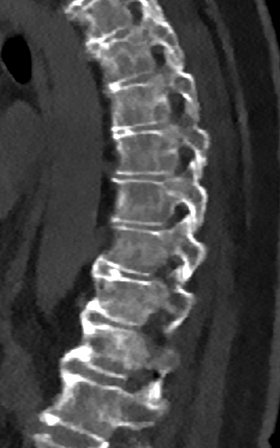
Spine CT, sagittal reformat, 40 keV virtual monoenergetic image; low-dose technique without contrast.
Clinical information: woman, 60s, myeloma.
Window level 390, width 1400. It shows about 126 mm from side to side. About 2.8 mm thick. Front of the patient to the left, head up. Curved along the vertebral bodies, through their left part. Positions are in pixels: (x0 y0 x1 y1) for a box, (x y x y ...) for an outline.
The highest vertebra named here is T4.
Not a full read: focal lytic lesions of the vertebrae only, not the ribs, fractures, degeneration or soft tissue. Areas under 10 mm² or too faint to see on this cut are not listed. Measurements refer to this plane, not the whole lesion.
Levels shown: T4 to L1.
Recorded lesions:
[{"label": "lytic lesion", "size": "partly visible", "location": "(90 0 116 24)"}]